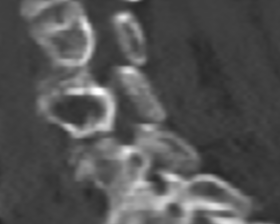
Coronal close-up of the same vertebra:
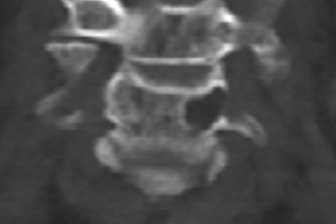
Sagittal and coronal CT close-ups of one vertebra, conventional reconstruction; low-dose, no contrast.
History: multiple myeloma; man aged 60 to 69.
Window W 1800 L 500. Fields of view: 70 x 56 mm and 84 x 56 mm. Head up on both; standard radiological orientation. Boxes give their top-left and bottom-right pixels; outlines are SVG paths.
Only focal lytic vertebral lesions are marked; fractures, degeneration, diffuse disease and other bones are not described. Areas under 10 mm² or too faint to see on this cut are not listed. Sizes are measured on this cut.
Region: cervical spine.
The pictures are centered on C5. Neighbors in view: C3, C4, C6 and C7.
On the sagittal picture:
- Focal lytic lesion, 12 x 7 mm, at x1=52 y1=95 x2=100 y2=124; mean about 10 HU.
- Focal lytic lesion, 5 x 3 mm, at x1=100 y1=160 x2=114 y2=180.
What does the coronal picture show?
Focal lytic lesion, 9 x 6 mm, outline M170 26H174L176 32L166 34L164 54H150L147 47L153 44L151 32L157 29L167 31Z.
Focal lytic lesion, 12 x 8 mm, at x1=185 y1=88 x2=227 y2=129; mean about -20 HU.
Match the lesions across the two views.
The lesion at x1=52 y1=95 x2=100 y2=124 (sagittal) is the one at x1=185 y1=88 x2=227 y2=129 (coronal): 12 mm front to back, 11 mm side to side, 10 mm tall.